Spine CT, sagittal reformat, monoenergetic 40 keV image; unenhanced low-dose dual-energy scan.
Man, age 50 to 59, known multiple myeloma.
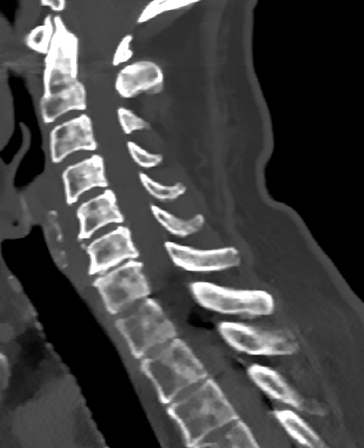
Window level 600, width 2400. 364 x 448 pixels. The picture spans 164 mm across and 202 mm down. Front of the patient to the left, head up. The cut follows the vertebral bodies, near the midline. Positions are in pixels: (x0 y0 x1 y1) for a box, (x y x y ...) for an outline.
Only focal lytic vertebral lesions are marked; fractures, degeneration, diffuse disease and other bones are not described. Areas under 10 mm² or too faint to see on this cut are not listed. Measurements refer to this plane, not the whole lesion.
Levels shown: C1 to T4.
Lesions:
6 mm lytic lesion, at (50 86 62 92). Lytic lesion, 6 mm, at (57 126 66 137). Lytic lesion, 6 mm, at (86 217 96 229). Lytic lesion, 10 mm, at (97 244 108 262). 9 mm lytic lesion, at (108 287 127 301). Lytic lesion, 13 mm, at (126 320 142 347). 17 mm lytic lesion, in 2 parts (size of the first), (151 360 174 394) and (173 350 192 364). Lytic lesion, 18 mm, in 2 parts (size of the first), outline (191 399 196 399 201 402 201 406 192 406 189 411 191 415 196 415 198 417 200 432 195 438 192 437 192 433 188 426 188 423 193 418 187 417 184 419 177 413 177 410) and (208 415 214 423).
Total: eight lytic lesions.